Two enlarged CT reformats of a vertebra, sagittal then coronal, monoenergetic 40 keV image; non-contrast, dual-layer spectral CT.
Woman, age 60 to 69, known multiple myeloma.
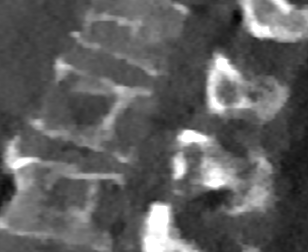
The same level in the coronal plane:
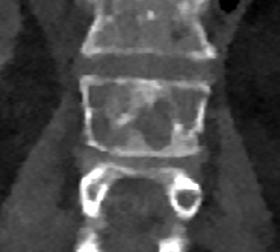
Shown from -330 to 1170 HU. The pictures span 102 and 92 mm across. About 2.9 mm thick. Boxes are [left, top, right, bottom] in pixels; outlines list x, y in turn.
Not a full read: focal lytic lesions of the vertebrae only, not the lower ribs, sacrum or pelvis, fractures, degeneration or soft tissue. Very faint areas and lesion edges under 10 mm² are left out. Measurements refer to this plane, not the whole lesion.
Region: thoracic and lumbar spine.
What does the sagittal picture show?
Focal lytic lesion, 22 x 16 mm, seen as 2 separate areas, of which the first was measured, [50, 74, 114, 127] and [106, 107, 144, 153].
Focal lytic lesion, 17 x 11 mm, seen as 2 separate areas, of which the first was measured, [39, 177, 87, 211] and [91, 179, 117, 230].
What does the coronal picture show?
Focal lytic lesion, 16 x 14 mm, seen as 4 separate areas, of which the first was measured, [130, 100, 172, 148], [171, 89, 203, 128], [91, 111, 123, 145] and [88, 84, 111, 108].